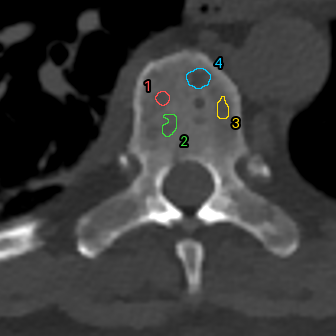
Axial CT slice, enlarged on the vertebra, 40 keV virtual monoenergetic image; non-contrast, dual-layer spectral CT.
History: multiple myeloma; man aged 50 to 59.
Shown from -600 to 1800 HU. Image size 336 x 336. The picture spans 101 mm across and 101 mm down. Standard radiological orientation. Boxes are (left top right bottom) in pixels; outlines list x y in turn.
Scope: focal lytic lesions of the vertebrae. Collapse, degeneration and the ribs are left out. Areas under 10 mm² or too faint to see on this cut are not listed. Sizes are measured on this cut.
The slice lies in the thoracic spine.
The slice cuts parts of T8 and T9.
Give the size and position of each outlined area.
1. 0.4 x 0.3 cm osteolytic lesion, at (156 92 168 104).
2. 0.6 x 0.4 cm osteolytic lesion, at (163 115 175 135).
3. 0.6 x 0.3 cm osteolytic lesion, at (218 97 227 117).
4. 0.7 x 0.5 cm osteolytic lesion, at (187 69 209 87).